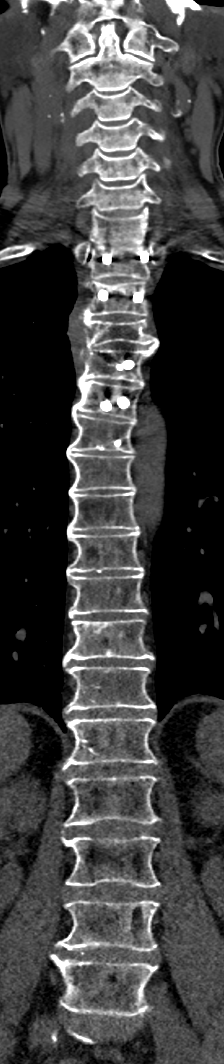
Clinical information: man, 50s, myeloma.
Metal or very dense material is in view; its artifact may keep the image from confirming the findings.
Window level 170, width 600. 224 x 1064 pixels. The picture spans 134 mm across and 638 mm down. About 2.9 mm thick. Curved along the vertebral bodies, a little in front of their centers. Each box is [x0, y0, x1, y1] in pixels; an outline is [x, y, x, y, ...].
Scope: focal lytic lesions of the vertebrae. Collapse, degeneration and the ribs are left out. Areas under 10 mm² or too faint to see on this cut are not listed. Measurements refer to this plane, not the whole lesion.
Spine CT, coronal reformat, standard (polyenergetic) image; non-contrast, dual-layer spectral CT.
Levels shown: C1 to L5.
Findings:
| Label | Size on this cut | Position |
|---|---|---|
| focal osteolytic lesion | 9 by 7 mm | [88, 64, 103, 75] |
| focal osteolytic lesion | 8 by 5 mm | [132, 183, 144, 190] |
| focal osteolytic lesion | 10 by 5 mm | [96, 217, 109, 226] |
| focal osteolytic lesion | 8 by 6 mm | [134, 263, 146, 275] |
| focal osteolytic lesion | 7 by 5 mm | [95, 302, 103, 311] |
| focal osteolytic lesion | 18 by 8 mm | outline [115, 326, 130, 326, 131, 328, 136, 330, 138, 337, 136, 339, 131, 339, 127, 337, 111, 337, 109, 335, 109, 332, 111, 328] |
| focal osteolytic lesion | 21 by 14 mm | outline [108, 498, 112, 499, 114, 505, 113, 513, 108, 519, 99, 519, 98, 517, 100, 515, 95, 510, 90, 509, 89, 515, 92, 521, 85, 521, 80, 509, 80, 503, 86, 501, 92, 504, 94, 502, 107, 501] |
| focal osteolytic lesion | 10 by 7 mm | [87, 547, 99, 562] |
| focal osteolytic lesion | 11 by 4 mm | [122, 588, 129, 605] |
| focal osteolytic lesion | 6 by 4 mm | [126, 632, 132, 638] |
| focal osteolytic lesion | 14 by 7 mm | in 2 parts (size of the first), [87, 729, 99, 750] and [109, 732, 113, 739] |
| focal osteolytic lesion | 8 by 6 mm | [131, 749, 143, 758] |
| focal osteolytic lesion | 11 by 6 mm | [85, 846, 97, 861] |
| focal osteolytic lesion | 11 by 7 mm | [132, 854, 143, 872] |
| focal osteolytic lesion | 17 by 7 mm | [132, 908, 143, 935] |
| focal osteolytic lesion | 7 by 5 mm | [108, 974, 117, 982] |